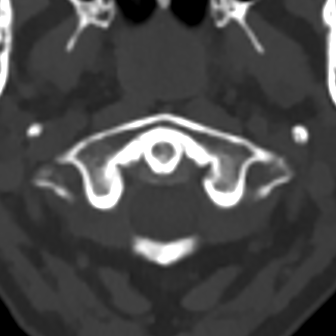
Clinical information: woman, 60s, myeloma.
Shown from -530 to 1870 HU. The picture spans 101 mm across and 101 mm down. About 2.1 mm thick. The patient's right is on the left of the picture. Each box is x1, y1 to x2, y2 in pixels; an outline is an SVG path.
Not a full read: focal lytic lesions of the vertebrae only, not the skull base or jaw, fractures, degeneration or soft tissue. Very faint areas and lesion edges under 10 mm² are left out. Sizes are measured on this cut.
Transverse CT image centered on the spine, monoenergetic 40 keV image; unenhanced low-dose dual-energy scan.
Levels in the slice: C1 and C2.
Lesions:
No lytic lesion is recorded on this cut.